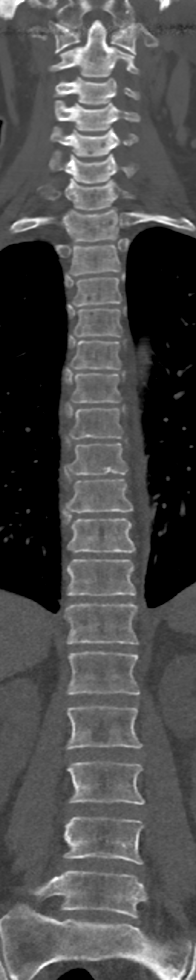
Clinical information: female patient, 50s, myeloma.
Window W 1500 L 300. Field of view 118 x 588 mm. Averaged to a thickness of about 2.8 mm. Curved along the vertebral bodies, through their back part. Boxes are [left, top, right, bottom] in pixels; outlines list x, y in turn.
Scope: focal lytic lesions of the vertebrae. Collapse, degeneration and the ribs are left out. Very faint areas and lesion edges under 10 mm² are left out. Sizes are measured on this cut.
Coronal reconstruction of a spine CT, conventional image; low-dose, no contrast.
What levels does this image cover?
Vertebrae in view: C1 to L5.
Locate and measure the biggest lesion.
Focal lytic lesion, 12 x 10 mm, at [92, 723, 108, 742].
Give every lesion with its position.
- Focal lytic lesion, 12 x 10 mm, at [92, 723, 108, 742].
- Focal lytic lesion, 9 x 6 mm, at [115, 717, 128, 726].
- Focal lytic lesion, 9 x 8 mm, at [90, 891, 103, 906].